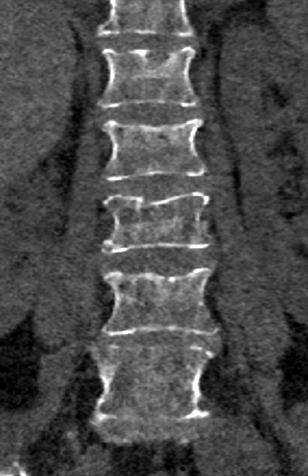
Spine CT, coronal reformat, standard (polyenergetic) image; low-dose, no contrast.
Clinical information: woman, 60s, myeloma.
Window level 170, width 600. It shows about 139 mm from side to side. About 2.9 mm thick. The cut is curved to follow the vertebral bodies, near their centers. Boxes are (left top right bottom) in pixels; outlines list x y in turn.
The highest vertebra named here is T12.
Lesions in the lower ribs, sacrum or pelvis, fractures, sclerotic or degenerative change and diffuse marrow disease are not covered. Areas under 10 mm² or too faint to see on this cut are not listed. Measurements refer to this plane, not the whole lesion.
Vertebrae in view: T12 to L5.
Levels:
T12: (97 0 192 36); L1: (98 47 197 107); L2: (103 120 205 179); L3: (102 192 209 252); L4: (102 267 216 335); L5: (93 346 211 417)
Lesions:
6 x 5 mm lytic lesion, at (163 20 175 31). Lytic lesion, 10 x 6 mm, at (119 55 140 69). 28 x 15 mm lytic lesion, in 3 parts (size of the first), outline (192 196 198 196 201 199 201 205 194 209 194 222 191 230 188 230 184 226 184 217 182 215 175 214 171 217 165 217 151 211 152 221 148 219 144 220 141 216 142 208 157 208 161 204 169 203 172 203 175 207 182 199 189 199), (110 199 133 224) and (122 232 131 246). 6 x 4 mm lytic lesion, at (119 281 131 290). 4 x 3 mm lytic lesion, at (171 283 178 291).
Summary: five lytic lesions. The largest measures 28 x 15 mm.